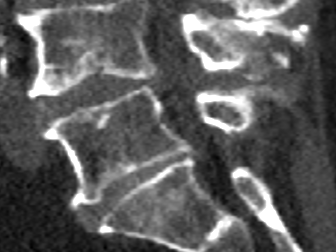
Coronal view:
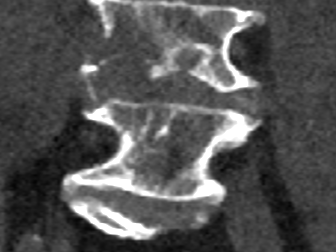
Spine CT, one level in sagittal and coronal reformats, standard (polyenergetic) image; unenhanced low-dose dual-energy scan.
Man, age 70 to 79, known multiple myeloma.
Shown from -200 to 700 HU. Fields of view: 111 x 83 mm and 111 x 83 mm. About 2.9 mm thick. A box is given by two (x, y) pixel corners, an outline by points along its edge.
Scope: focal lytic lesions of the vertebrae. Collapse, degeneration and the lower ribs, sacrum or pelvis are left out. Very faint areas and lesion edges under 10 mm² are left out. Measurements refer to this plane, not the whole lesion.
The pictures show the lumbar spine.
The pictures are centered on L5. Neighbors in view: L3 and L4.
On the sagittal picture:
[{"label": "osteolytic lesion", "size": "12 x 8 mm", "location": "(48, 40)-(73, 73)"},
{"label": "osteolytic lesion", "size": "13 x 6 mm", "location": "outline (79, 145) (84, 145) (99, 153) (96, 164) (97, 177) (94, 181) (89, 174) (88, 161) (77, 150)"}]
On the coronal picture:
[{"label": "osteolytic lesion", "size": "23 x 16 mm", "location": "seen as 2 separate areas, of which the first was measured, (105, 10)-(160, 71) and outline (178, 7) (191, 10) (218, 37) (219, 45) (198, 41) (191, 34) (189, 27) (183, 31) (179, 25) (181, 18) (176, 12)"},
{"label": "osteolytic lesion", "size": "12 x 5 mm", "location": "outline (175, 145) (183, 149) (181, 166) (175, 169) (170, 179) (166, 179) (164, 176) (169, 168) (175, 167) (168, 160) (171, 156) (170, 149)"}]
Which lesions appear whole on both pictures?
The lesion at (77, 145)-(99, 181) (sagittal) is the one at (164, 145)-(183, 179) (coronal): 7 mm front to back, 6 mm side to side, 12 mm tall.